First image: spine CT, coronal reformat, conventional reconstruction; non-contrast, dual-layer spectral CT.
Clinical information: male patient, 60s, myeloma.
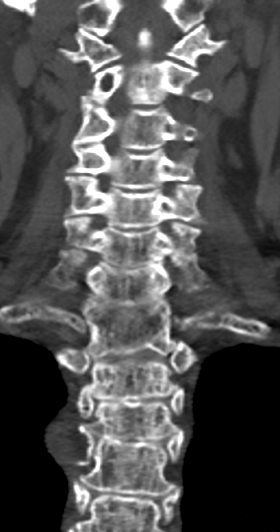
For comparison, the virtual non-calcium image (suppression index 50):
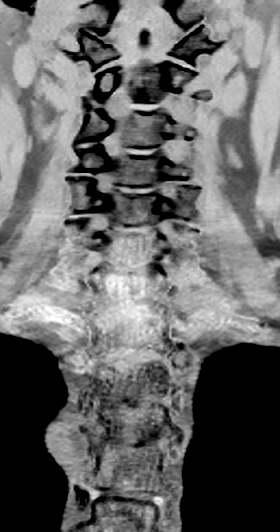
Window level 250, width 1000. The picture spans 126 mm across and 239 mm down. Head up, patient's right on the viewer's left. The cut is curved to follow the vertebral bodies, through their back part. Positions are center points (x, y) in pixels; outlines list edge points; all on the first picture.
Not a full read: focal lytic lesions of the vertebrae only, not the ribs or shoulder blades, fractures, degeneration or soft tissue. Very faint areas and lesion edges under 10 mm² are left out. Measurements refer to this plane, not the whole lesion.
Levels shown: C1 to T5.
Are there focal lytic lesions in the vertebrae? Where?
- 7 by 5 mm lytic lesion, at center (107, 82).
- 13 by 8 mm lytic lesion, outline (137, 116) (150, 117) (153, 120) (151, 125) (145, 127) (145, 130) (151, 133) (152, 139) (142, 141) (137, 138) (135, 140) (139, 128) (139, 122) (135, 119).
- 9 by 4 mm lytic lesion, at center (112, 288).
- 6 by 5 mm lytic lesion, at center (134, 290).
- 7 by 6 mm lytic lesion, at center (104, 323).
- 20 by 7 mm lytic lesion, outline (152, 316) (158, 316) (160, 319) (160, 325) (155, 332) (150, 331) (144, 333) (142, 336) (128, 343) (122, 342) (124, 336) (129, 331) (137, 332) (144, 321).
- 11 by 8 mm lytic lesion, at center (132, 417).
- 16 by 6 mm lytic lesion, outline (110, 449) (112, 449) (116, 455) (109, 460) (112, 463) (112, 476) (108, 482) (104, 484) (102, 483) (102, 461) (107, 459) (107, 453).
- 8 by 6 mm lytic lesion, at center (147, 516).